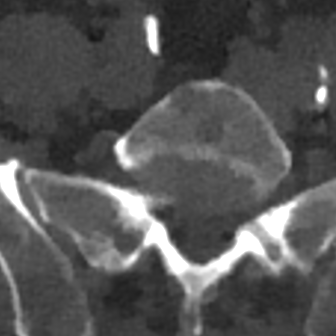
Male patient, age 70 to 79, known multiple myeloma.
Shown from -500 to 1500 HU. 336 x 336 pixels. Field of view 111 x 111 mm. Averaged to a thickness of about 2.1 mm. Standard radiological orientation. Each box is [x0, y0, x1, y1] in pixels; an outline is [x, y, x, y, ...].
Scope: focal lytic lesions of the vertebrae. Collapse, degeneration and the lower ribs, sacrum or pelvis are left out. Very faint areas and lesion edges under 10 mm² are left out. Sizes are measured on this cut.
Axial CT of the spine, zoomed in, monoenergetic 40 keV image; low-dose, no contrast.
Region: lumbar spine.
The vertebra's cross-section is at [114, 80, 290, 191].
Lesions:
10 mm osteolytic lesion, seen as 2 separate areas, of which the first was measured, [197, 116, 222, 141] and [176, 89, 205, 112].
Total: one osteolytic lesion.